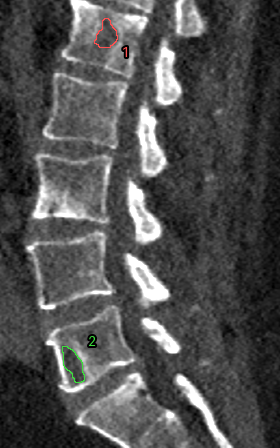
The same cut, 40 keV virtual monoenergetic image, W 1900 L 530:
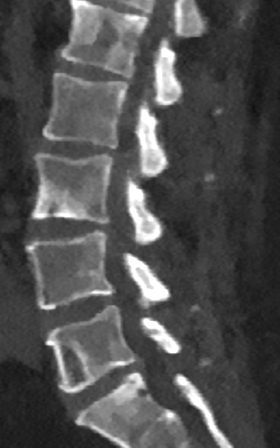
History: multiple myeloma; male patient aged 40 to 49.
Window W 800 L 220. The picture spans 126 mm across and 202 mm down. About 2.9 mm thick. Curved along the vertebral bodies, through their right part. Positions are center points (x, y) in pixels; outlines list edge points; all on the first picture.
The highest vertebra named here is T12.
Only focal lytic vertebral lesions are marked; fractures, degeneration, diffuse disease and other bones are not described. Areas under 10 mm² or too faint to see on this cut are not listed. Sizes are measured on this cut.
Top picture: sagittal reconstruction of a spine CT, standard (polyenergetic) image; non-contrast, dual-layer spectral CT.
Levels shown: T12 to L5.
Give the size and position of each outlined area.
1. Osteolytic lesion, 13 by 9 mm, at center (105, 32).
2. Osteolytic lesion, 17 by 7 mm, at center (73, 364).